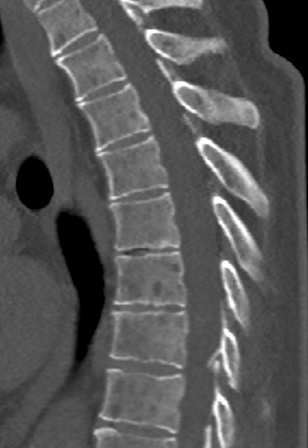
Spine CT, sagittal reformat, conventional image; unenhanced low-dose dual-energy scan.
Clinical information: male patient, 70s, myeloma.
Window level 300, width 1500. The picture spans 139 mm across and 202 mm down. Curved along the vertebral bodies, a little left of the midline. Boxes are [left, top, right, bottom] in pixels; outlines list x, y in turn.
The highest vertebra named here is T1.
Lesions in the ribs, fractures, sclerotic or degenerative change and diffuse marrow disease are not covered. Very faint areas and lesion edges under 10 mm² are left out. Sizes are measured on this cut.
The image shows T1 to T10.
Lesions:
Osteolytic lesion, 6 x 4 mm, at [55, 34, 65, 46]. 4 x 3 mm osteolytic lesion, at [123, 204, 130, 212]. Osteolytic lesion, 11 x 4 mm, at [121, 278, 141, 295]. Osteolytic lesion, 6 x 4 mm, at [153, 282, 161, 295]. Osteolytic lesion, 6 x 3 mm, at [112, 405, 119, 417].
Summary: five osteolytic lesions. Largest: 11 x 4 mm.